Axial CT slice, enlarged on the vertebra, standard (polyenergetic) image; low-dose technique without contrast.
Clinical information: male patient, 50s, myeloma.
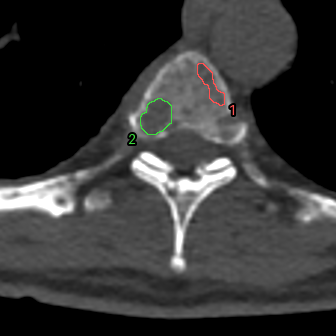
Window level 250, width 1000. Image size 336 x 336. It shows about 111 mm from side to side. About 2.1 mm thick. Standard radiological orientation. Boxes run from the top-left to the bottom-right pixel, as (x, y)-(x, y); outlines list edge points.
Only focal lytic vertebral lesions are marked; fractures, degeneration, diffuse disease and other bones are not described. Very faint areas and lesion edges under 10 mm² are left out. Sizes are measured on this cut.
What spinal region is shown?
Thoracic spine.
Vertebra: (130, 52)-(244, 269).
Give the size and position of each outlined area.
1. Focal osteolytic lesion, 1.5 x 0.4 cm, outline (199, 64) (211, 73) (215, 89) (223, 94) (223, 103) (220, 104) (210, 97) (209, 85) (198, 73).
2. Focal osteolytic lesion, 1.2 x 0.9 cm, at (141, 99)-(170, 133).